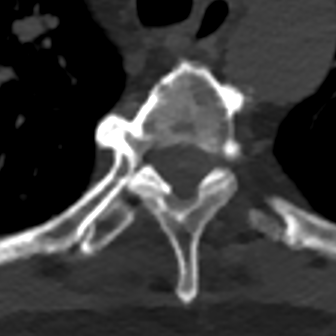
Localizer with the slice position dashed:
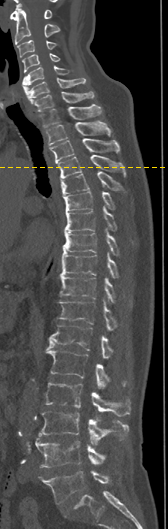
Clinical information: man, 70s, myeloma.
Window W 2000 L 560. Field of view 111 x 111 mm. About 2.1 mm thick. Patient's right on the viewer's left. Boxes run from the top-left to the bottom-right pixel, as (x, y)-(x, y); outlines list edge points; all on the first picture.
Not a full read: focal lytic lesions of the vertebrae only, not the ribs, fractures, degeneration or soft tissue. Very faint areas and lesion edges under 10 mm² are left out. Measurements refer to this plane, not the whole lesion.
First image: spine CT, axial close-up, monoenergetic 40 keV image; low-dose, no contrast.
Levels in the slice: T4 and T5.
T4 lies at (122, 61)-(242, 302).
Recorded lesions:
Focal lytic lesion, 7 x 3 mm, at (173, 123)-(192, 131). 12 x 7 mm focal lytic lesion, outline (191, 76) (197, 76) (212, 88) (215, 101) (208, 100) (206, 104) (196, 103) (190, 88).
Summary: two focal lytic lesions. The largest measures 12 x 7 mm.